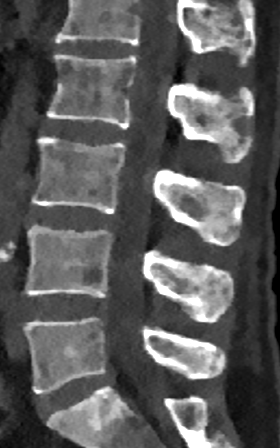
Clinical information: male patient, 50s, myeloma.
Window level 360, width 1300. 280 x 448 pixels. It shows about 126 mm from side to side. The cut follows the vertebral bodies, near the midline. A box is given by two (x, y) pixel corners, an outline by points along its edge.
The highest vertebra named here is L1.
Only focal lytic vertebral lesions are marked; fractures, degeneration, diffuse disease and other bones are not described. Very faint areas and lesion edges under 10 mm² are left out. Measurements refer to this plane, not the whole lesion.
Sagittal reconstruction of a spine CT, virtual monoenergetic reconstruction at 40 keV; unenhanced low-dose dual-energy scan.
The image shows L1 to L5.
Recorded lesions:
5 mm osteolytic lesion, at (71, 22)-(78, 32). Osteolytic lesion, 8 mm, at (60, 61)-(72, 76). Osteolytic lesion, 12 mm, at (113, 67)-(130, 89). 10 mm osteolytic lesion, at (233, 118)-(250, 135). 5 mm osteolytic lesion, at (88, 188)-(97, 195). Osteolytic lesion, 9 mm, at (84, 266)-(100, 283). 7 mm osteolytic lesion, at (40, 364)-(48, 377).
In all, seven osteolytic lesions on this image. Largest: 12 mm.